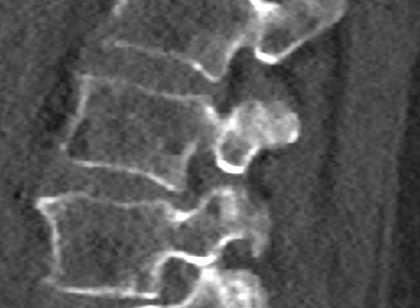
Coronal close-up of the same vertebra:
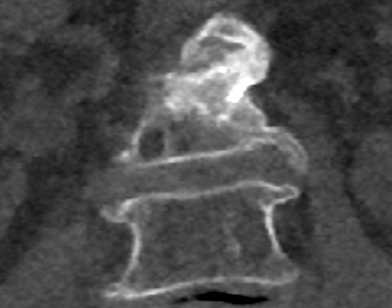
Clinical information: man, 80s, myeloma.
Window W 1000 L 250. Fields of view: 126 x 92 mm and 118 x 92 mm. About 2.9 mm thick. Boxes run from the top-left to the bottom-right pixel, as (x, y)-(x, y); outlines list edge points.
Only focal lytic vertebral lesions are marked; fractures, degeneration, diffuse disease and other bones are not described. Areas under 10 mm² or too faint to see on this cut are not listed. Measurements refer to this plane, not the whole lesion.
Two enlarged CT reformats of a vertebra, sagittal then coronal, conventional image; non-contrast, dual-layer spectral CT.
Lumbar spine.
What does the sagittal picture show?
| Finding | Size | Location |
|---|---|---|
| lytic lesion | 1.1 x 0.6 cm | (67, 123)-(88, 158) |
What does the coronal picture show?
| Label | Size on this cut | Position |
|---|---|---|
| lytic lesion | 1.0 x 0.8 cm | (139, 127)-(164, 159) |
| lytic lesion | 1.6 x 0.8 cm | (243, 209)-(269, 261) |
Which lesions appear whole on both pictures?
The lesion at (67, 123)-(88, 158) (sagittal) is the one at (139, 127)-(164, 159) (coronal): 6 mm front to back, 8 mm side to side, 11 mm tall.